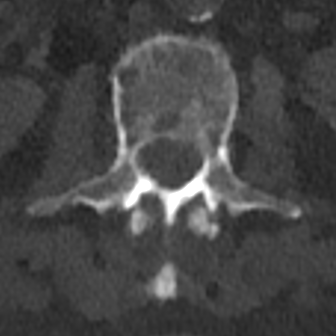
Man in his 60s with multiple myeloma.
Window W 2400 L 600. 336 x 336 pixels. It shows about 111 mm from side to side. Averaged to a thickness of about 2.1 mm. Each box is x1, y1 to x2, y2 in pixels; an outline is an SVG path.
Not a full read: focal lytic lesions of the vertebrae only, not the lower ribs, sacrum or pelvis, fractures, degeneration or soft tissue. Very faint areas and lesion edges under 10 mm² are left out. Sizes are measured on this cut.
Axial CT of the spine, zoomed in, 40 keV virtual monoenergetic image; low-dose, no contrast.
Region: lumbar spine.
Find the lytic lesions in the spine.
| Label | Size on this cut | Position |
|---|---|---|
| focal osteolytic lesion | 7 by 5 mm | x1=120 y1=69 x2=137 y2=85 |